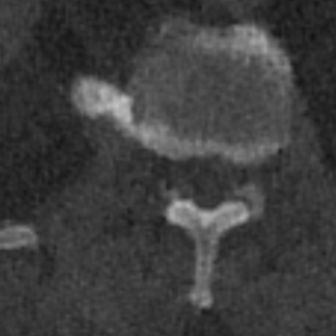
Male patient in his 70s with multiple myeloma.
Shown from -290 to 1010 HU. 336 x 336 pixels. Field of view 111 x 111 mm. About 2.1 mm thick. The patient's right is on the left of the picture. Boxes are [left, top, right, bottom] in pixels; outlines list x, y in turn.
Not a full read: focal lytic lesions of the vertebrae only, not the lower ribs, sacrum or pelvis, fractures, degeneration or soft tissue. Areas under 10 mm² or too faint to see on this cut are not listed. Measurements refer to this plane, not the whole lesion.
Axial CT slice, enlarged on the vertebra, 120 keV virtual monoenergetic image; low-dose, no contrast.
Region: lumbar spine.
Levels in the slice: L1 and L2.
The vertebra's cross-section is at [74, 81, 278, 307].
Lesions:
No lytic lesion is recorded on this cut.